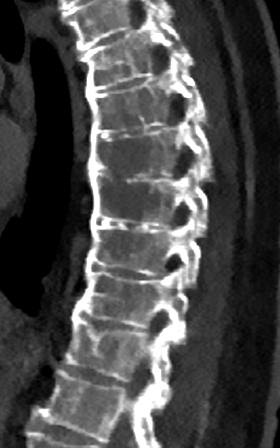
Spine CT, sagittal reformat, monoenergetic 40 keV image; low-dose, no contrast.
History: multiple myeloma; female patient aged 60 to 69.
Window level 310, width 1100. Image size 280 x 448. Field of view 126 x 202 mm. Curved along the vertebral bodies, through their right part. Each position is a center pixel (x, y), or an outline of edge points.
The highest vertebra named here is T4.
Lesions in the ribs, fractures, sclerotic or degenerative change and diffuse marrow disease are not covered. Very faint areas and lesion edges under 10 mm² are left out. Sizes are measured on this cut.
Vertebrae in view: T4 to L1.
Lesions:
[{"label": "focal lytic lesion", "size": "1.2 x 0.4 cm", "location": "center (84, 27)"},
{"label": "focal lytic lesion", "size": "2.8 x 1.7 cm", "location": "in 2 parts (size of the first), outline (104, 179) (130, 185) (145, 183) (149, 193) (160, 195) (160, 204) (153, 209) (142, 210) (140, 219) (119, 217) (116, 212) (102, 206) (100, 187) and outline (117, 139) (146, 139) (146, 142) (151, 146) (147, 154) (147, 167) (136, 173) (110, 170) (100, 158) (98, 143) (107, 142) (111, 145)"},
{"label": "focal lytic lesion", "size": "2.1 x 1.3 cm", "location": "center (121, 244)"},
{"label": "focal lytic lesion", "size": "0.8 x 0.5 cm", "location": "in 2 parts (size of the first), center (102, 283) and center (125, 292)"}]